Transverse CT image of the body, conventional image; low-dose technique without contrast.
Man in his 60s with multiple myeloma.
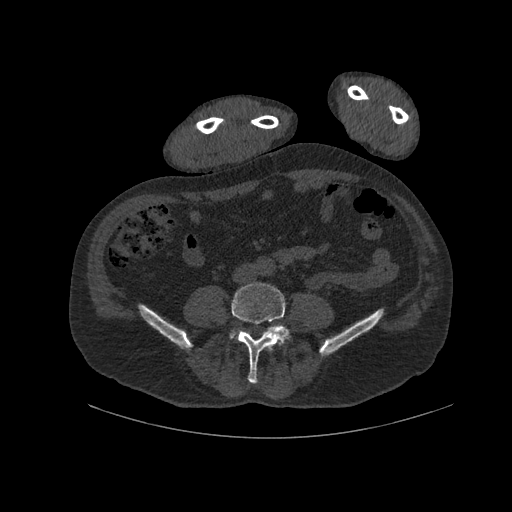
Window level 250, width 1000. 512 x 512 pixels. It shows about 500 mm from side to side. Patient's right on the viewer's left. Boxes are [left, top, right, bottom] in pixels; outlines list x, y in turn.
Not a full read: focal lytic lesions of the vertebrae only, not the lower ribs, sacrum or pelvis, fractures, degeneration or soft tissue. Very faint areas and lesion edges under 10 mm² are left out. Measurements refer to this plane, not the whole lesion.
Region: lumbar spine.
The slice cuts parts of L4 and L5.
Vertebra: [231, 283, 289, 382].
Recorded lesions:
- 5 by 3 mm focal lytic lesion, at [253, 355, 255, 359].
- 17 by 9 mm focal lytic lesion, at [273, 299, 281, 315].